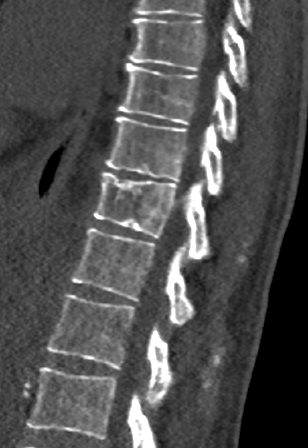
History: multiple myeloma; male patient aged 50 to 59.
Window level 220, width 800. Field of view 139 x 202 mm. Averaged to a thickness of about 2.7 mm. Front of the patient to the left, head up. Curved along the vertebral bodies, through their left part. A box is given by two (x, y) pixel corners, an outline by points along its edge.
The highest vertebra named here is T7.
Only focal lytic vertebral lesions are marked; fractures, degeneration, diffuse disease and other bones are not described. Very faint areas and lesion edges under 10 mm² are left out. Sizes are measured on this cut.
Spine CT, sagittal reformat, conventional reconstruction; low-dose technique without contrast.
The image shows T7 to L2.
Lesions:
1.3 x 1.0 cm focal lytic lesion, at (143, 78)-(166, 102); mean about 70 HU. Focal lytic lesion, 0.5 x 0.3 cm, at (121, 242)-(128, 251).
Total: two focal lytic lesions. Largest: 1.3 x 1.0 cm.